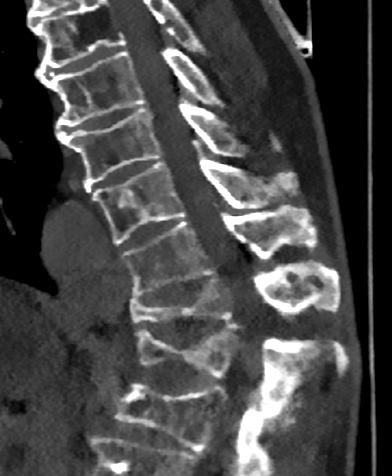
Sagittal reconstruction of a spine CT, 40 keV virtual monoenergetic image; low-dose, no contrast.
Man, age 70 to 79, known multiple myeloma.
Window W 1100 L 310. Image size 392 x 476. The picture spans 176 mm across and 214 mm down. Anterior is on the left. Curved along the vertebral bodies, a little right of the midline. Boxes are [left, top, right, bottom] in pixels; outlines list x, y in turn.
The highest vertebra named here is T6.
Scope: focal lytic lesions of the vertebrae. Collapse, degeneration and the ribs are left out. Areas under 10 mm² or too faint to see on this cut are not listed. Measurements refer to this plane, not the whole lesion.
The image shows T6 to L3.
Findings:
| Label | Size on this cut | Position |
|---|---|---|
| focal lytic lesion | 2.4 x 1.7 cm | seen as 2 separate areas, of which the first was measured, outline [102, 6, 109, 9, 111, 24, 118, 39, 116, 41, 98, 39, 87, 44, 85, 50, 77, 50, 69, 36, 76, 29, 76, 22, 72, 17, 95, 11] and [52, 48, 68, 59] |
| focal lytic lesion | 1.3 x 0.8 cm | outline [72, 79, 77, 79, 75, 83, 86, 99, 85, 105, 71, 103, 67, 98, 67, 91] |
| focal lytic lesion | 0.6 x 0.4 cm | [108, 76, 116, 87] |
| focal lytic lesion | 1.6 x 1.2 cm | outline [97, 138, 102, 138, 107, 143, 107, 146, 116, 153, 118, 157, 116, 163, 109, 165, 103, 162, 100, 168, 93, 166, 95, 161, 87, 158, 85, 149, 87, 146, 94, 144] |
| focal lytic lesion | 1.2 x 0.9 cm | outline [115, 210, 123, 212, 135, 210, 137, 219, 134, 222, 129, 223, 124, 230, 119, 230, 115, 226, 111, 215, 111, 212] |
| focal lytic lesion | 1.0 x 0.6 cm | [209, 347, 230, 360] |
| focal lytic lesion | 1.8 x 0.8 cm | outline [146, 396, 153, 402, 161, 400, 166, 408, 162, 409, 159, 406, 151, 404, 140, 415, 128, 413, 128, 405, 143, 399] |
| focal lytic lesion | 1.1 x 0.7 cm | [184, 421, 203, 440] |
| focal lytic lesion | partly visible | outline [150, 458, 163, 458, 164, 460, 158, 461, 154, 465, 155, 469, 153, 474, 134, 475, 143, 467, 143, 464, 136, 460] |